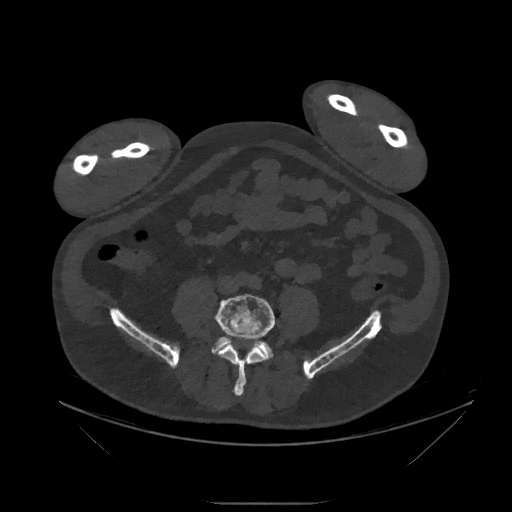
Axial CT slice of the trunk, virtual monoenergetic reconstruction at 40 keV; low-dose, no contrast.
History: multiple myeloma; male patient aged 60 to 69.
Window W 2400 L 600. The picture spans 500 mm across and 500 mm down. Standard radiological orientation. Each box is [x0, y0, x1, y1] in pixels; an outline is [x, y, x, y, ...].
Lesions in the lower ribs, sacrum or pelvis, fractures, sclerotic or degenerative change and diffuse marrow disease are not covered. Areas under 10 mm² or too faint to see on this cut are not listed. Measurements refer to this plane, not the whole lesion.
The slice lies in the lumbar spine.
The slice cuts parts of L4 and L5.
Vertebra: [215, 295, 274, 394].
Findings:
Osteolytic lesion, 17 by 11 mm, seen as 4 separate areas, of which the first was measured, [257, 312, 268, 329], [246, 297, 258, 311], [229, 301, 241, 311] and [227, 320, 231, 328].
Summary: one osteolytic lesion.